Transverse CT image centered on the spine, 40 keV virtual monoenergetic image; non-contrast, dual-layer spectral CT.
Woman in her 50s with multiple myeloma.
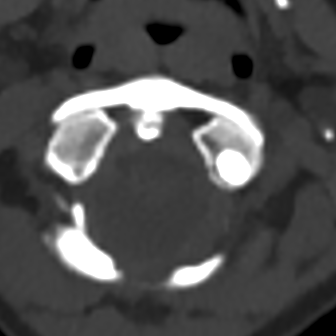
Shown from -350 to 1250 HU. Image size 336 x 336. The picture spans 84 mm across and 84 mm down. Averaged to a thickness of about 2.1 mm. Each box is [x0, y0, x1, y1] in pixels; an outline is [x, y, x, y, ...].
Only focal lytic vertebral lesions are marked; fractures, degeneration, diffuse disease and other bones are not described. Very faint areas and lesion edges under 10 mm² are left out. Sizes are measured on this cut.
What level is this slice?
Levels in the slice: C1 and C2.
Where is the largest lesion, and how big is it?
No lytic lesion is recorded on this cut.